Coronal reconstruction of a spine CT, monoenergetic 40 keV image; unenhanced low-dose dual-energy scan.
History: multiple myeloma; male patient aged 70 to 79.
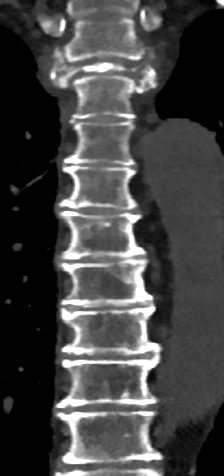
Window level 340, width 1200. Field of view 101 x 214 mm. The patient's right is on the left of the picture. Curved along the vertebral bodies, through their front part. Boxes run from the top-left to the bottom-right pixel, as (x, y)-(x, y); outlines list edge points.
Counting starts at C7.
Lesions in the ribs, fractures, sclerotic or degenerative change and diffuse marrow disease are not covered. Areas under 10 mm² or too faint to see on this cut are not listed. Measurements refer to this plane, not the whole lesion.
The image shows C7 to T11.
Levels:
C7: (67, 0)-(137, 15)
T1: (65, 19)-(143, 59)
T2: (62, 58)-(152, 78)
T3: (73, 76)-(135, 117)
T4: (65, 122)-(133, 164)
T5: (62, 166)-(134, 209)
T6: (64, 213)-(142, 258)
T7: (65, 261)-(150, 304)
T8: (62, 306)-(159, 353)
T9: (58, 358)-(157, 405)
T10: (58, 411)-(161, 463)
T11: (56, 470)-(161, 475)
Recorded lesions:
15 mm lytic lesion, at (106, 318)-(135, 342).
6 mm lytic lesion, in 2 parts (size of the first), (110, 383)-(123, 390) and (108, 376)-(122, 380).
12 mm lytic lesion, at (80, 420)-(105, 437).